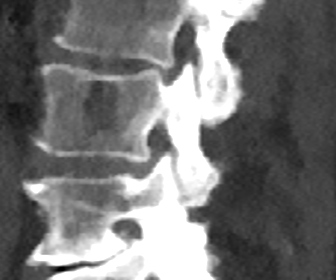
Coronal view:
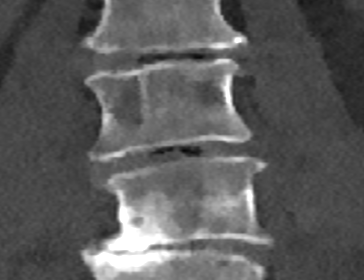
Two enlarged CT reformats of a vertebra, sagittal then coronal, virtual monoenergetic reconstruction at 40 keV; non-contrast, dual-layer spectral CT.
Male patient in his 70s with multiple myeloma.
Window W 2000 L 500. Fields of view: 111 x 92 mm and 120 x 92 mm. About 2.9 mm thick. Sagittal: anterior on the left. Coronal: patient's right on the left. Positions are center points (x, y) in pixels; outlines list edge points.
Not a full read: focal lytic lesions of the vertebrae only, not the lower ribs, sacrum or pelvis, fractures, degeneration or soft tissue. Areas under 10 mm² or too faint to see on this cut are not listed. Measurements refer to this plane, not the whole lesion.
Region: lumbar spine.
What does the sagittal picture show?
1.8 x 1.1 cm osteolytic lesion, at center (99, 107).
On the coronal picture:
- 1.5 x 1.0 cm osteolytic lesion, at center (127, 101).
- 0.8 x 0.6 cm osteolytic lesion, at center (209, 92).
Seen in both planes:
The lesion at center (99, 107) (sagittal) is the one at center (127, 101) (coronal): 11 mm front to back, 10 mm side to side, 18 mm tall.